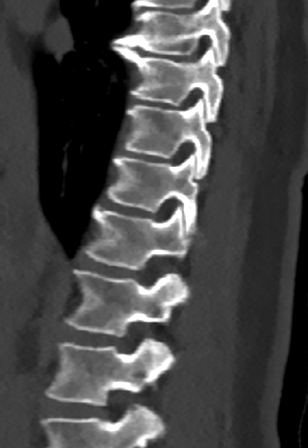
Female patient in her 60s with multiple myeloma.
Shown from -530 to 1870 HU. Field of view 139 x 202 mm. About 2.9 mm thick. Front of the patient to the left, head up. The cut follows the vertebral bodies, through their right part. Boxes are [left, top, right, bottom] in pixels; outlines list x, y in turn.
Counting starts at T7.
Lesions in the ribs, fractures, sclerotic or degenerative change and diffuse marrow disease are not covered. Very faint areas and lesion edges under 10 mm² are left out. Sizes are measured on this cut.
Sagittal reconstruction of a spine CT, 40 keV virtual monoenergetic image; low-dose technique without contrast.
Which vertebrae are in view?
Levels shown: T7 to L3.
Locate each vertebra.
T7: [134, 0, 231, 9]
T8: [115, 0, 229, 64]
T9: [115, 47, 222, 120]
T10: [126, 100, 211, 178]
T11: [106, 155, 198, 231]
T12: [86, 207, 190, 296]
L1: [67, 272, 181, 335]
L2: [46, 338, 172, 429]
L3: [41, 404, 160, 447]
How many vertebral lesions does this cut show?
One focal osteolytic lesion.
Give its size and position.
Focal osteolytic lesion, 4 x 3 mm, at [182, 43, 190, 51].